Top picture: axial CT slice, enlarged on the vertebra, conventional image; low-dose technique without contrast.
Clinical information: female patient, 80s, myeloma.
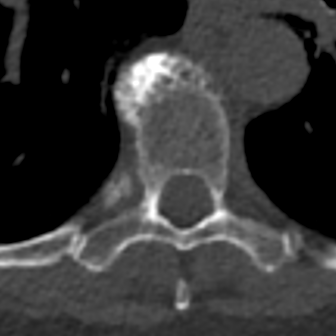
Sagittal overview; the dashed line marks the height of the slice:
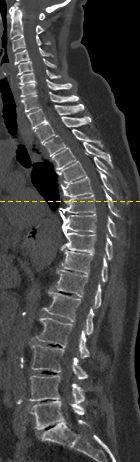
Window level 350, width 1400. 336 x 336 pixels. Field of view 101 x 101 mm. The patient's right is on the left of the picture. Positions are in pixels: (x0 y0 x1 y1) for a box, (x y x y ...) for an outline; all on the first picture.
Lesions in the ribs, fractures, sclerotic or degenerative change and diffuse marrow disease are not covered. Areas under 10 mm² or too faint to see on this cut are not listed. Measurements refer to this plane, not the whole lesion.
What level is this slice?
The slice passes through T8.
The vertebra's cross-section is at (75 53 291 271).
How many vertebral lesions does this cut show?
No lytic lesion is recorded on this cut.